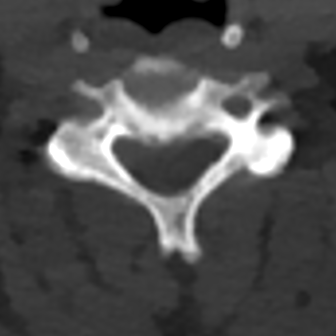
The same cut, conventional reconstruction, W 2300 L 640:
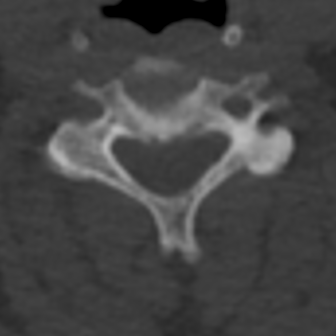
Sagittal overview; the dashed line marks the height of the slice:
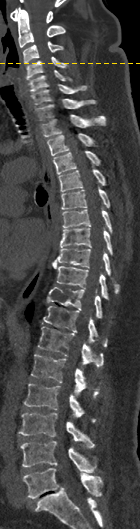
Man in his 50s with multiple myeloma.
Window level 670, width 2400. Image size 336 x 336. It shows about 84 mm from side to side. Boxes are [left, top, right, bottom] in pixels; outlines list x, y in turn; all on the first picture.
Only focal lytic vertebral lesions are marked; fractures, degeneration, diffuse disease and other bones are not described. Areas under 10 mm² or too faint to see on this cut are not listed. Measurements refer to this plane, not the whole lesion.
Top picture: spine CT, axial close-up, virtual monoenergetic reconstruction at 40 keV; low-dose technique without contrast.
Levels in the slice: C3 and C4.
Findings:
No lytic lesion was outlined on this cut.